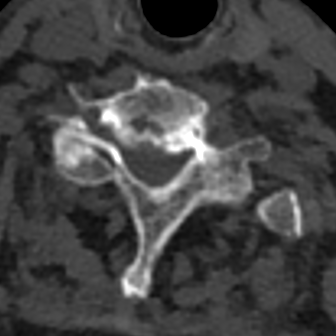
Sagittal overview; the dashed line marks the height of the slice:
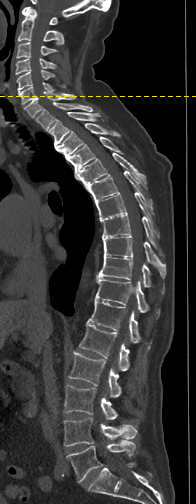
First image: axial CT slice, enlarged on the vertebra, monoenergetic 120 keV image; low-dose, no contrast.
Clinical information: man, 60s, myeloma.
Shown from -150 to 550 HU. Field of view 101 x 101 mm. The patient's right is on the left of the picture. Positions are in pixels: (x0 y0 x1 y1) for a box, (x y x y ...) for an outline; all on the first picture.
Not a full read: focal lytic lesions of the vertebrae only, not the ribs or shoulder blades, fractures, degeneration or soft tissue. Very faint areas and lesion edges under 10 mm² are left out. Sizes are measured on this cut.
Levels in the slice: C6, C7 and T1.
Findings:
0.8 x 0.4 cm osteolytic lesion, at (132 116 158 130).
In all, one osteolytic lesion on this image.